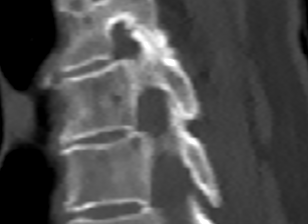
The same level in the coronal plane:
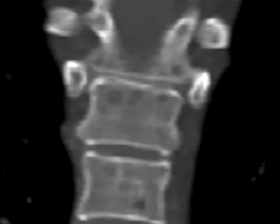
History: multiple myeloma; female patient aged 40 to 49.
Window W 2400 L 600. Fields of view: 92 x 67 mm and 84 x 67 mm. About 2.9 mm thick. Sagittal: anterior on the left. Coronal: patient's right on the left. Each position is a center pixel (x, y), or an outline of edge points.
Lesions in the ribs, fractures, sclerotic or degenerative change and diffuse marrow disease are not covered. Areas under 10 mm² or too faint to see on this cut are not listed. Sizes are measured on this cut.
Two enlarged CT reformats of a vertebra, sagittal then coronal, monoenergetic 40 keV image; low-dose technique without contrast.
Region: thoracic spine.
Centered on T5. Neighbors in view: T3, T4, T6 and T7.
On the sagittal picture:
10 by 6 mm lytic lesion, at center (96, 97).
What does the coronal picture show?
5 by 4 mm lytic lesion, at center (113, 97).
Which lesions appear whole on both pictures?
The lesion at center (96, 97) (sagittal) is the one at center (113, 97) (coronal): 6 mm front to back, 5 mm side to side, 9 mm tall.